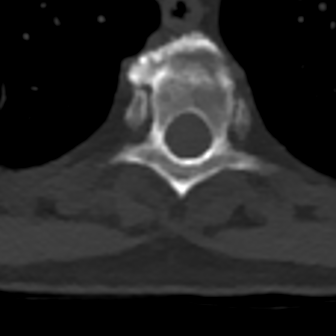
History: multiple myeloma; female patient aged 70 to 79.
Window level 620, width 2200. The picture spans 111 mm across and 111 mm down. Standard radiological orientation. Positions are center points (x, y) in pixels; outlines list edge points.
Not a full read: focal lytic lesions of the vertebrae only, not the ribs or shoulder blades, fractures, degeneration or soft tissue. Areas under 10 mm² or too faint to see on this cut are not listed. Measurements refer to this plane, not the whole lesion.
Spine CT, axial close-up, virtual monoenergetic reconstruction at 40 keV; low-dose technique without contrast.
Region: thoracic spine.
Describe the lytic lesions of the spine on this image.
No focal lytic lesion is marked on this image.